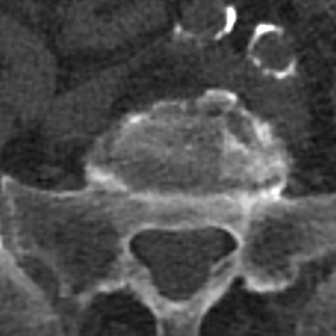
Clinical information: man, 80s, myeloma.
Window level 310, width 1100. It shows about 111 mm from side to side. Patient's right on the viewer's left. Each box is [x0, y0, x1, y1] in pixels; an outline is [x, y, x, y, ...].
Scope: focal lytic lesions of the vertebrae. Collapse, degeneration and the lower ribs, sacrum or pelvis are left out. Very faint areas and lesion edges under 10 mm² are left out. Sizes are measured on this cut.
Axial CT of the spine, zoomed in, conventional image; low-dose technique without contrast.
Region: lumbar spine.
The slice passes through L5.
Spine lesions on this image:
No focal lytic lesion is marked on this image.